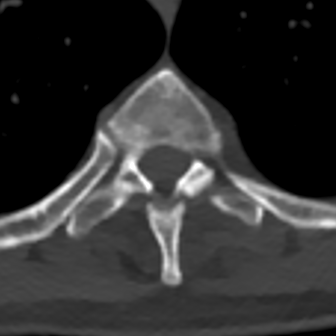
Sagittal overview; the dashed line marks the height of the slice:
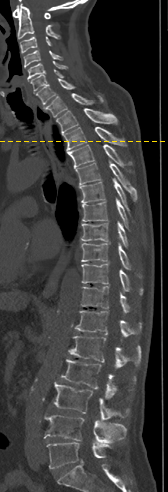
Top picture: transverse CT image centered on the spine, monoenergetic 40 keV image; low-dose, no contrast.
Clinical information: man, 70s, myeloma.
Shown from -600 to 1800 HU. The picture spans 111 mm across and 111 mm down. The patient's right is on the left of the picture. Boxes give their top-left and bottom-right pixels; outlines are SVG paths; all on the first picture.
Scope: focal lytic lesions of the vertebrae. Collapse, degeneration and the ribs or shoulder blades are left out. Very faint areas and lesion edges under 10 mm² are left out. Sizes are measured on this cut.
The slice cuts parts of T3 and T4.
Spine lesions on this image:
No focal lytic lesion is marked on this image.